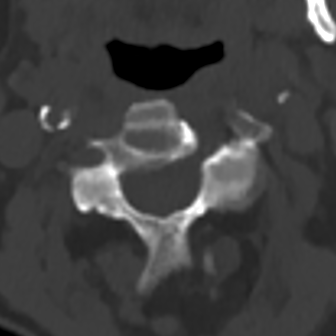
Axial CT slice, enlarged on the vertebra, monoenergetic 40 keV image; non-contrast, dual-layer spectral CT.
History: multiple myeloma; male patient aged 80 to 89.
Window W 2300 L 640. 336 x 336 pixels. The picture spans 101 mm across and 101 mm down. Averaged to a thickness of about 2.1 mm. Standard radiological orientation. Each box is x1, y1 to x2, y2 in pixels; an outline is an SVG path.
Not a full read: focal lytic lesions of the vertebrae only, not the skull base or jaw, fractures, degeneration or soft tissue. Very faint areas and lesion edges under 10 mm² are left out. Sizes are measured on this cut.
Region: cervical spine.
The slice cuts parts of C2 and C3.
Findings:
No lytic lesion was outlined on this cut.